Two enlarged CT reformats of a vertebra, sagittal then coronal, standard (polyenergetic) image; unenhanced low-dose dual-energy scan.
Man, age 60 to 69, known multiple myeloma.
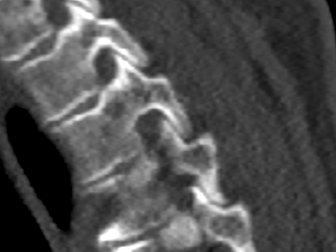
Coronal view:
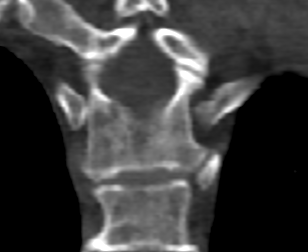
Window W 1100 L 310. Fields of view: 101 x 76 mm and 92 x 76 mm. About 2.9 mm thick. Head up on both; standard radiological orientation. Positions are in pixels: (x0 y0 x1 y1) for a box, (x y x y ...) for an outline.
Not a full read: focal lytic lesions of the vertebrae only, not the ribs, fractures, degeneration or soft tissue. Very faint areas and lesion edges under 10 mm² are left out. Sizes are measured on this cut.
Region: thoracic spine.
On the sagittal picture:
[{"label": "lytic lesion", "size": "4 x 3 mm", "location": "(3 34 13 48)"},
{"label": "lytic lesion", "size": "6 x 5 mm", "location": "(31 70 50 90)"},
{"label": "lytic lesion", "size": "6 x 5 mm", "location": "(105 103 124 118)"},
{"label": "lytic lesion", "size": "5 x 3 mm", "location": "(147 208 162 218)"}]
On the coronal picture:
[{"label": "lytic lesion", "size": "9 x 5 mm", "location": "(94 107 116 128)"},
{"label": "lytic lesion", "size": "5 x 4 mm", "location": "(117 226 132 240)"},
{"label": "lytic lesion", "size": "8 x 4 mm", "location": "(168 191 181 217)"}]
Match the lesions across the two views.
Sagittal (105 103 124 118) matches coronal (94 107 116 128); AP 6 mm, transverse 7 mm, craniocaudal 6 mm.